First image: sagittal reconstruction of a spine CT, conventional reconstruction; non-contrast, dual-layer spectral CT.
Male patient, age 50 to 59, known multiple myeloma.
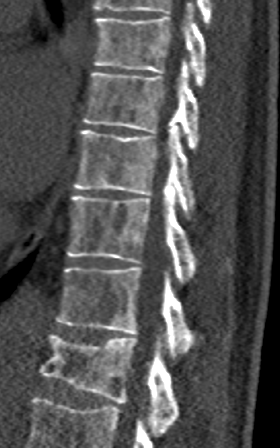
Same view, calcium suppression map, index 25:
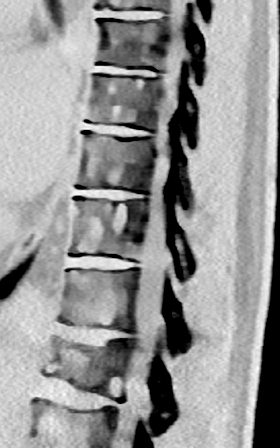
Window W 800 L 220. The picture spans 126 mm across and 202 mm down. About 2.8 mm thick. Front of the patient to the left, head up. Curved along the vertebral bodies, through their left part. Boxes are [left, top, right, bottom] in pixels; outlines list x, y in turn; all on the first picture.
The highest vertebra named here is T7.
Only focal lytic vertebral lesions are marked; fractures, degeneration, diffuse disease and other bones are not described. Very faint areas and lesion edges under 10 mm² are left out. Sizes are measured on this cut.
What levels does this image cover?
Vertebrae in view: T7 to L2.
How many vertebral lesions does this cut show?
Nine focal osteolytic lesions.
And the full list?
- 8 by 4 mm focal osteolytic lesion, at [111, 106, 120, 121].
- 6 by 3 mm focal osteolytic lesion, at [128, 110, 135, 121].
- 10 by 6 mm focal osteolytic lesion, at [107, 168, 122, 184].
- 17 by 8 mm focal osteolytic lesion, in 2 parts (size of the first), outline [95, 217, 98, 217, 98, 221, 102, 227, 100, 236, 94, 243, 95, 248, 92, 251, 80, 250, 77, 246, 81, 243, 85, 246, 87, 242, 93, 242, 95, 240, 93, 237, 87, 238, 87, 230, 92, 228, 93, 218] and [112, 204, 125, 233].
- 6 by 4 mm focal osteolytic lesion, at [105, 245, 118, 253].
- 22 by 12 mm focal osteolytic lesion, outline [108, 277, 110, 278, 110, 289, 116, 294, 118, 312, 112, 316, 107, 324, 104, 324, 98, 320, 89, 319, 88, 317, 91, 310, 99, 310, 101, 291].
- 16 by 13 mm focal osteolytic lesion, at [60, 348, 91, 376].
- 9 by 6 mm focal osteolytic lesion, at [109, 377, 122, 396].
- 11 by 9 mm focal osteolytic lesion, in 3 parts (size of the first), [37, 409, 57, 432], [76, 430, 85, 447] and [57, 433, 69, 441].